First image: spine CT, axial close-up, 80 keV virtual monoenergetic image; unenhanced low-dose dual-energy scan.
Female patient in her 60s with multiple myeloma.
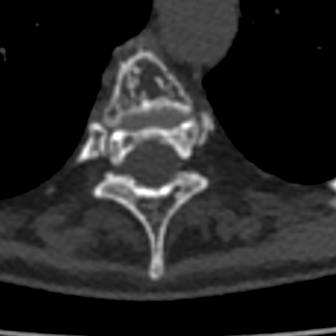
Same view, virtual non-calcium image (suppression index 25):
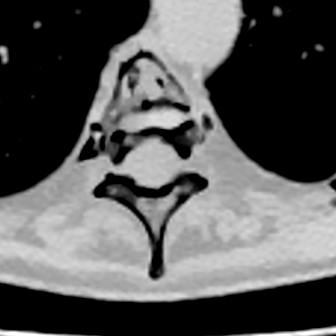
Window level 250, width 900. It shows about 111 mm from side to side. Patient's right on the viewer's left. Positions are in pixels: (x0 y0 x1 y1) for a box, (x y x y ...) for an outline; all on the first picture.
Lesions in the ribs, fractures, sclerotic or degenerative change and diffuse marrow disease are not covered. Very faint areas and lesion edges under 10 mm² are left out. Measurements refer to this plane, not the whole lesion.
Thoracic spine.
The slice cuts parts of T4 and T5.
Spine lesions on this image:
| Finding | Size | Location |
|---|---|---|
| lytic lesion | 14 by 10 mm | in 2 parts (size of the first), (135 59 165 99) and (122 78 130 96) |